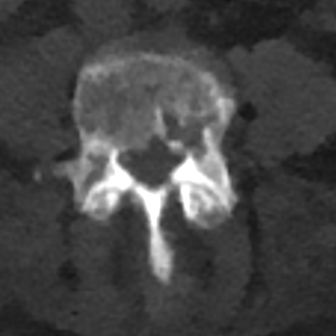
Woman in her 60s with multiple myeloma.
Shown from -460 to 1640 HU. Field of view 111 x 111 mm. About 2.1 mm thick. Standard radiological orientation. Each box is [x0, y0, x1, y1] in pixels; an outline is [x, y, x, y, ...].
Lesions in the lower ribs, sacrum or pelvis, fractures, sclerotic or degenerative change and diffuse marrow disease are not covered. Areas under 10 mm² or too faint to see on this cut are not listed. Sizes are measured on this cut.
Transverse CT image centered on the spine, monoenergetic 40 keV image; low-dose technique without contrast.
The slice lies in the lumbar spine.
Vertebra: [35, 54, 236, 265].
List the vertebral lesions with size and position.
| Finding | Size | Location |
|---|---|---|
| lytic lesion | 18 mm | outline [166, 114, 170, 114, 180, 127, 183, 127, 189, 118, 197, 119, 208, 114, 215, 115, 200, 130, 206, 147, 200, 156, 196, 156, 198, 150, 194, 146, 186, 147, 181, 139, 166, 138, 164, 119] |